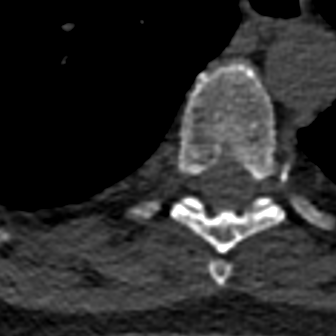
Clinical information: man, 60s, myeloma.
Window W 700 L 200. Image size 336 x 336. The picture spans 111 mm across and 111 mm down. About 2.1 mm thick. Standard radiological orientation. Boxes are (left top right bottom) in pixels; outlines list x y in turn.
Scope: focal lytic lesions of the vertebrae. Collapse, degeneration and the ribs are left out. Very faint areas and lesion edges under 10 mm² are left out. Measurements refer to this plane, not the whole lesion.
Axial CT slice, enlarged on the vertebra, conventional reconstruction; unenhanced low-dose dual-energy scan.
Region: thoracic spine.
The vertebra's cross-section is at (170 64 283 252).
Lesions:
No lytic lesion was outlined on this cut.